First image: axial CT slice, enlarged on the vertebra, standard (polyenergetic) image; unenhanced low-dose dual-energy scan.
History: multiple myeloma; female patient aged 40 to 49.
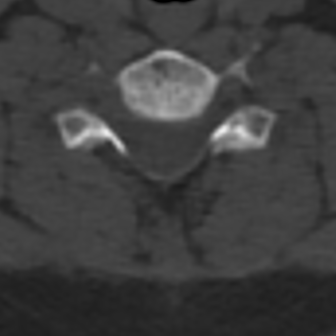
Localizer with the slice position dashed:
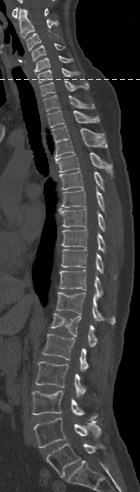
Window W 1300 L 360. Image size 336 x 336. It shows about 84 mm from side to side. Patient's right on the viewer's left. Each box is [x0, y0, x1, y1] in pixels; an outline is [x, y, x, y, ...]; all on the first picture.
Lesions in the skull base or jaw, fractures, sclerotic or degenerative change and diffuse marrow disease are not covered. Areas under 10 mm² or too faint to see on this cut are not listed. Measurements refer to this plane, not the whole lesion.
Levels in the slice: C6 and C7.
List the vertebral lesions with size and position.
No lytic lesion was outlined on this cut.